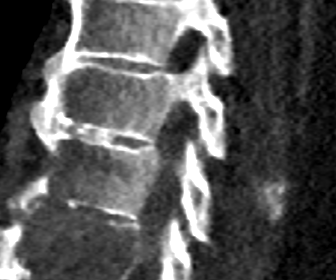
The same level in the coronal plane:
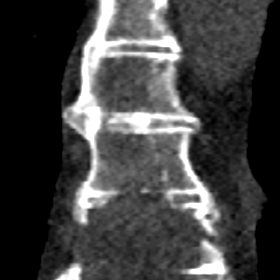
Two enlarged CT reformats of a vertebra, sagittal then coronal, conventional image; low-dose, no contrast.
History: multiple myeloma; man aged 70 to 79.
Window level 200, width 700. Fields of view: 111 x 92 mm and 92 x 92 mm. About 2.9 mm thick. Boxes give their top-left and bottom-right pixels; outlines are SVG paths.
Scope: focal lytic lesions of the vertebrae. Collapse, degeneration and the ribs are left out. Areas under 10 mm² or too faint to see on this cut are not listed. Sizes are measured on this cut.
Thoracic spine.
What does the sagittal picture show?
19 x 12 mm osteolytic lesion, outline M87 69H93L103 81V88L97 92V104L100 108L97 118L99 124L81 122L67 113L66 82L74 73H81Z; about 40 HU inside. Osteolytic lesion, 19 x 12 mm, in 2 parts (size of the first), outline M64 140H79L85 151L82 162L71 173V184L76 193L72 197L62 191H52L48 185L54 173L48 167V159L57 156L62 151Z and x1=98 y1=156 x2=109 y2=171; about 20 HU inside. Partly shown osteolytic lesion, outline M35 214L82 218L125 231L133 240L121 279H31L27 261L36 255L18 249Z; about 20 HU inside.
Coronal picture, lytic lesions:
21 x 18 mm osteolytic lesion, outline M106 58L118 61L121 58H142L148 62L147 106L117 111L108 109L105 102L99 99L96 94L99 89L96 77Z; about 50 HU inside. Osteolytic lesion, 9 x 7 mm, outline M139 134L142 135L140 144L132 157L120 150L118 140L132 135L131 139L136 143L138 141L136 136Z. Partly shown osteolytic lesion, outline M165 207L193 218L204 233L196 248L199 261L175 270L196 279H82L89 252L79 231L90 224L89 209Z; about 20 HU inside.
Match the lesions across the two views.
The lesion at x1=66 y1=69 x2=103 y2=124 (sagittal) is the one at x1=96 y1=58 x2=149 y2=111 (coronal): 12 mm front to back, 18 mm side to side, 18 mm tall.